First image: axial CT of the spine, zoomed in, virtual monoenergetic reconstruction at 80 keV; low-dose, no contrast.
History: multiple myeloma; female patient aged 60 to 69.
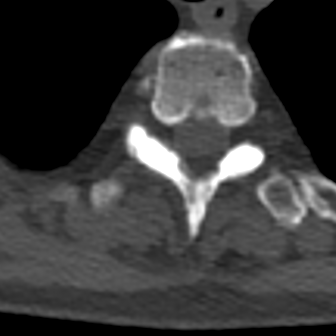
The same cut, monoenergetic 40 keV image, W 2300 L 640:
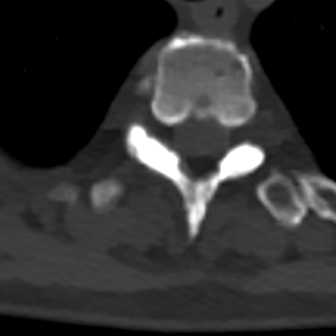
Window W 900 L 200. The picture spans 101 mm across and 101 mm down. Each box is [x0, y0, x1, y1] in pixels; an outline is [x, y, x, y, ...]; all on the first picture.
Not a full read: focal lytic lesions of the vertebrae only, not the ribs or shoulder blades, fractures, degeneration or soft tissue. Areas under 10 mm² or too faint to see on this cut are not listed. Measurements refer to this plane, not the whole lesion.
The slice lies in the thoracic spine.
The vertebra's cross-section is at [130, 36, 260, 234].
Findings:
No lytic lesion was outlined on this cut.